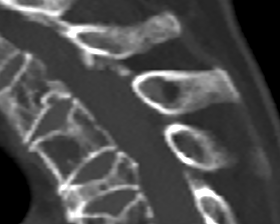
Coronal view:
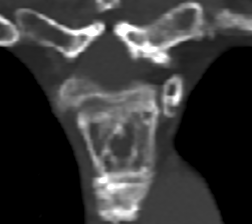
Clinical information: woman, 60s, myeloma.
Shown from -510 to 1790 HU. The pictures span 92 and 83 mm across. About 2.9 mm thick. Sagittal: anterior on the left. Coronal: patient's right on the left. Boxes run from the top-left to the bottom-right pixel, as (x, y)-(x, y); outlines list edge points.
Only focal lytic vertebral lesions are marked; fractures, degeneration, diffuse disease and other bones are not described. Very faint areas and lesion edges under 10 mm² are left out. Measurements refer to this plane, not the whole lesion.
Sagittal and coronal CT close-ups of one vertebra, 40 keV virtual monoenergetic image; unenhanced low-dose dual-energy scan.
The pictures show the thoracic spine.
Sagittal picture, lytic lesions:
- Lytic lesion, 1.3 x 1.0 cm, outline (33, 68) (39, 69) (45, 76) (48, 89) (42, 94) (37, 104) (35, 103) (37, 91) (35, 86) (23, 84) (21, 86) (28, 99) (26, 107) (17, 101) (12, 92) (21, 78) (32, 76) (29, 70).
- Lytic lesion, 1.5 x 1.1 cm, seen as 3 separate areas, of which the first was measured, outline (56, 136) (72, 138) (84, 148) (78, 161) (65, 175) (41, 144), (94, 131)-(105, 144) and (78, 116)-(93, 129).
- Lytic lesion, 0.5 x 0.4 cm, at (165, 85)-(176, 98).
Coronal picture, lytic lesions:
- Lytic lesion, 2.0 x 1.5 cm, seen as 2 separate areas, of which the first was measured, outline (91, 123) (98, 125) (99, 138) (121, 137) (125, 134) (126, 124) (129, 123) (135, 131) (145, 131) (148, 141) (145, 145) (133, 145) (124, 165) (119, 167) (119, 158) (108, 145) (102, 146) (100, 153) (96, 153) (90, 137) and (132, 154)-(142, 167).